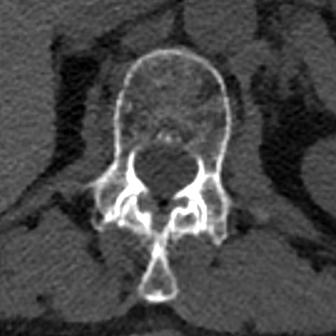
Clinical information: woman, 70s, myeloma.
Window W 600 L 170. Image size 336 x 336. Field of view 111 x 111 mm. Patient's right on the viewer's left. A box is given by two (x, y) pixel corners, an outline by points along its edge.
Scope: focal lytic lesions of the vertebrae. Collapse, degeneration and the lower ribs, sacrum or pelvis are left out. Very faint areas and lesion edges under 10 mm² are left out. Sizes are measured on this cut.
Spine CT, axial close-up, virtual monoenergetic reconstruction at 80 keV; non-contrast, dual-layer spectral CT.
Thoracic and lumbar spine.
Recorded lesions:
0.9 x 0.4 cm lytic lesion, at (122, 112)-(135, 136). Lytic lesion, 0.9 x 0.6 cm, at (197, 77)-(220, 101). Lytic lesion, 0.6 x 0.5 cm, at (209, 112)-(225, 129).
In all, three lytic lesions on this image.